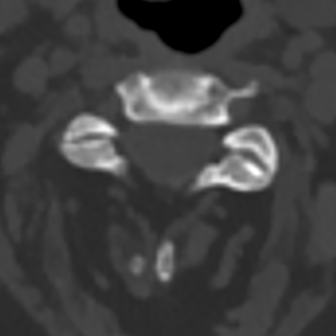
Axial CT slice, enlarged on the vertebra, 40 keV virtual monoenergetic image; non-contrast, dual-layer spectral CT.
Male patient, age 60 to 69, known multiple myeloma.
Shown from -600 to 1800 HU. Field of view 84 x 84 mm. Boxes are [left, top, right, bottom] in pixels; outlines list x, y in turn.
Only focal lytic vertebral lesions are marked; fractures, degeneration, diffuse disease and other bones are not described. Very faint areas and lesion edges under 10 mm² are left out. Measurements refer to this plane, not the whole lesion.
The slice lies in the cervical spine.
Lesions:
No lytic lesion is recorded on this cut.